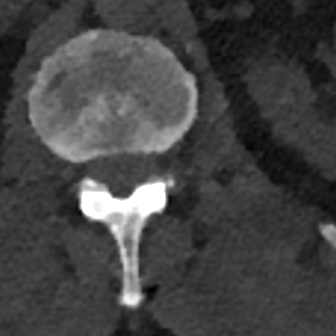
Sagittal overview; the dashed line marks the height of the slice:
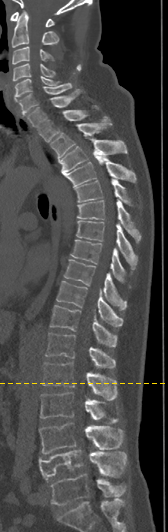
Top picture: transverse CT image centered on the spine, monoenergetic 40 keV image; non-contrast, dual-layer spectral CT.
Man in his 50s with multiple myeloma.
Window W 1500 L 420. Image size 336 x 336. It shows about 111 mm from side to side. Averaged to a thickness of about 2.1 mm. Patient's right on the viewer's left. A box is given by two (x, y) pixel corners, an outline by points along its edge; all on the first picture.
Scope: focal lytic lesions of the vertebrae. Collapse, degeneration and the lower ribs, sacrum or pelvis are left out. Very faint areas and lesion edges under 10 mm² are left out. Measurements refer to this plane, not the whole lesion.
This is L1.
The vertebra's cross-section is at (26, 30)-(197, 307).
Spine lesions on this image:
No lytic lesion is recorded on this cut.